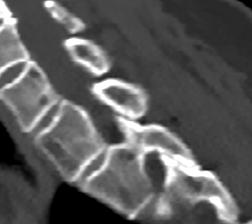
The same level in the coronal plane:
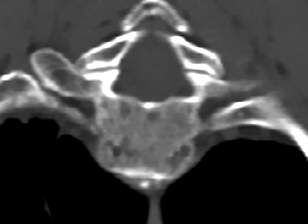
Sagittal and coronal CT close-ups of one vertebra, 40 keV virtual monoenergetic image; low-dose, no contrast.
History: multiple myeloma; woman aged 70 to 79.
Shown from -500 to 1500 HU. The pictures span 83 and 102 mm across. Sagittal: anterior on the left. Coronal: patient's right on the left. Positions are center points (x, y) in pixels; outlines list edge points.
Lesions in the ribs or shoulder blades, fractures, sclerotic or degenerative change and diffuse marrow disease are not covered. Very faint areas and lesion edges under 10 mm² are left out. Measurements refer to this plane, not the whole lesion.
Region: cervical and thoracic spine.
Centered on T1. Also in view: C6, C7, T2 and T3.
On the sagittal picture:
1.4 x 0.5 cm focal lytic lesion, outline (48, 138) (58, 143) (63, 151) (76, 160) (76, 167) (73, 170) (64, 168) (45, 147) (44, 142). 0.5 x 0.4 cm focal lytic lesion, at center (125, 160). 0.6 x 0.3 cm focal lytic lesion, at center (125, 195).
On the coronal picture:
0.8 x 0.4 cm focal lytic lesion, at center (117, 149). 0.9 x 0.4 cm focal lytic lesion, at center (178, 157).
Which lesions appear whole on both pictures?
The lesion at center (60, 154) (sagittal) is the one at center (178, 157) (coronal).